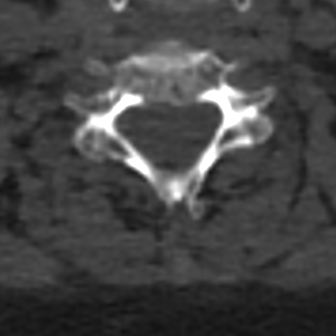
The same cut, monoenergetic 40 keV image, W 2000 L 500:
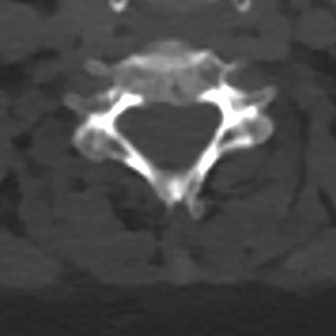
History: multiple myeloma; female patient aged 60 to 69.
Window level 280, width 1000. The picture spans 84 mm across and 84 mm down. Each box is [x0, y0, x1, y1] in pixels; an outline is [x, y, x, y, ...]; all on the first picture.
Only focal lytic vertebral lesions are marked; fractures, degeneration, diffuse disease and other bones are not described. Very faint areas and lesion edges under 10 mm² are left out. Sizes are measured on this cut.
First image: axial CT slice, enlarged on the vertebra, conventional image; unenhanced low-dose dual-energy scan.
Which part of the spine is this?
Region: cervical spine.
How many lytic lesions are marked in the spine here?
No lytic lesion was outlined on this cut.